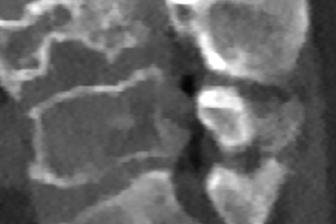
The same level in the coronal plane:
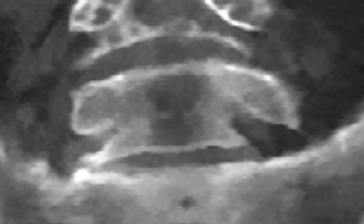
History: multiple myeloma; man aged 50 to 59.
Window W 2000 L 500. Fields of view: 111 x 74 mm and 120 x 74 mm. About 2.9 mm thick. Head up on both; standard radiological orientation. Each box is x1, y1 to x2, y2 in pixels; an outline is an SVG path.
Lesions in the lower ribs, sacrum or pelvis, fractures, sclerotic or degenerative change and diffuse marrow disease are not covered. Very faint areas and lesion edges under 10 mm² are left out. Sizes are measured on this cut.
Spine CT, one level in sagittal and coronal reformats, monoenergetic 40 keV image; non-contrast, dual-layer spectral CT.
Region: lumbar spine.
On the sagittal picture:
Osteolytic lesion, 26 x 9 mm, outline M57 6L64 8L70 14L68 21L58 29L46 32L35 31L32 34L31 44L23 48L14 66L6 57V47L12 40V36L34 27L42 15L46 13L52 15Z. Osteolytic lesion, 9 x 6 mm, at x1=101 y1=24 x2=125 y2=47. Osteolytic lesion, 5 x 3 mm, at x1=178 y1=6 x2=188 y2=19. 20 x 11 mm osteolytic lesion, at x1=127 y1=90 x2=159 y2=150.
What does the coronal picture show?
5 x 4 mm osteolytic lesion, at x1=96 y1=9 x2=107 y2=23. Osteolytic lesion, 21 x 14 mm, at x1=149 y1=86 x2=192 y2=145.
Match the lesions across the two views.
The lesion at x1=101 y1=24 x2=125 y2=47 (sagittal) is the one at x1=96 y1=9 x2=107 y2=23 (coronal): 8 mm front to back, 4 mm side to side, 8 mm tall.
Sagittal x1=127 y1=90 x2=159 y2=150 matches coronal x1=149 y1=86 x2=192 y2=145; AP 11 mm, transverse 14 mm, craniocaudal 20 mm.